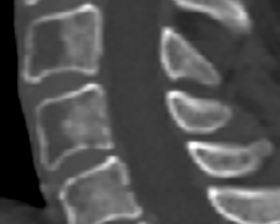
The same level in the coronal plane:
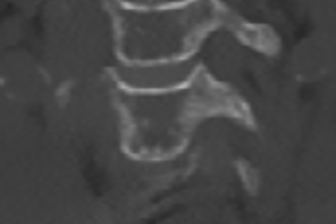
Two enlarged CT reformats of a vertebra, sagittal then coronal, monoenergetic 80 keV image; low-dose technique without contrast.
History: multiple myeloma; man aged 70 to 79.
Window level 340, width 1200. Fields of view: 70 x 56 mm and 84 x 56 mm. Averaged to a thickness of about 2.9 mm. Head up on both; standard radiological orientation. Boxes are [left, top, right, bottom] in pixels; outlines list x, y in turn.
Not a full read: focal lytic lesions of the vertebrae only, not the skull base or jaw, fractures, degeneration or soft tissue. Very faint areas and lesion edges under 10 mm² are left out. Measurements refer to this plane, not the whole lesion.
Region: cervical spine.
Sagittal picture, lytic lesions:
| Label | Size on this cut | Position |
|---|---|---|
| focal osteolytic lesion | 1.3 x 0.8 cm | outline [45, 22, 59, 24, 63, 54, 56, 65, 34, 70, 36, 30] |
| focal osteolytic lesion | 1.5 x 0.6 cm | outline [51, 103, 63, 111, 59, 132, 71, 144, 49, 161, 44, 108] |
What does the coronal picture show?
| Finding | Size | Location |
|---|---|---|
| focal osteolytic lesion | 1.8 x 1.3 cm | outline [122, 9, 132, 12, 175, 12, 181, 23, 189, 25, 183, 37, 182, 50, 152, 59, 127, 57, 121, 50, 121, 40, 125, 35] |
| focal osteolytic lesion | 2.0 x 1.3 cm | outline [181, 91, 186, 92, 186, 96, 175, 117, 182, 123, 182, 134, 174, 147, 162, 150, 158, 146, 150, 149, 139, 145, 133, 149, 133, 133, 148, 124, 147, 118, 139, 119, 133, 115, 136, 98] |
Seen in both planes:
The lesion at [33, 22, 63, 70] (sagittal) is the one at [120, 9, 189, 59] (coronal): 8 mm front to back, 17 mm side to side, 13 mm tall.
The lesion at [44, 103, 71, 161] (sagittal) is the one at [131, 91, 186, 150] (coronal): 7 mm front to back, 14 mm side to side, 15 mm tall.